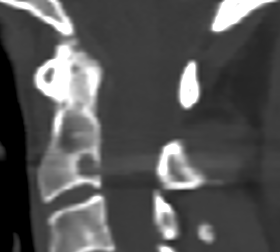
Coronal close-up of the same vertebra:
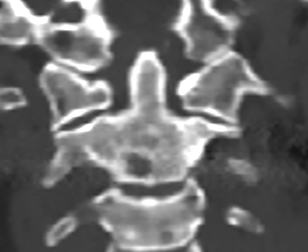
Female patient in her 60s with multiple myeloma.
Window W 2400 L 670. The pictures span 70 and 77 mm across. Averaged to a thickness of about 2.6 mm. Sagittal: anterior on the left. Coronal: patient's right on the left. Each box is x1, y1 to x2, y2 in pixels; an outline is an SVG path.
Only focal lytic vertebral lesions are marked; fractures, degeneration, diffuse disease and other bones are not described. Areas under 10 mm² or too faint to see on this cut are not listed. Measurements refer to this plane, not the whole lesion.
Sagittal and coronal CT close-ups of one vertebra, 40 keV virtual monoenergetic image; low-dose technique without contrast.
Region: cervical spine.
Centered on C2. Neighbors in view: C1 and C3.
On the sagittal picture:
[{"label": "lytic lesion", "size": "6 mm", "location": "x1=80 y1=154 x2=99 y2=174"}]
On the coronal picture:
[{"label": "lytic lesion", "size": "6 mm", "location": "x1=127 y1=155 x2=150 y2=175"}]
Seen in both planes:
Sagittal x1=80 y1=154 x2=99 y2=174 matches coronal x1=127 y1=155 x2=150 y2=175; AP 5 mm, transverse 6 mm, craniocaudal 5 mm.